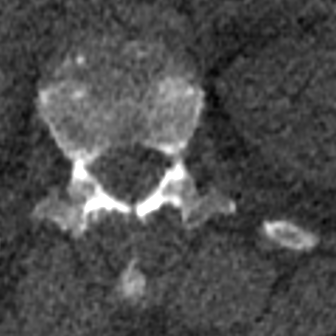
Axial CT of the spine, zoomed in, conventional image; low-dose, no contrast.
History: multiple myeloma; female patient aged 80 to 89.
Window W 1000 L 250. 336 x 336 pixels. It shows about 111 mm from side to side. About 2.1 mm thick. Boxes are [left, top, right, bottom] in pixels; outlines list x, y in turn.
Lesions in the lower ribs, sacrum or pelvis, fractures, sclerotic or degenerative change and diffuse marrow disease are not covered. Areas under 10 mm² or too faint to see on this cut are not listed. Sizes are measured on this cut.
Thoracic and lumbar spine.
Vertebra: [33, 77, 234, 234].
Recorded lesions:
No focal lytic lesion is marked on this image.